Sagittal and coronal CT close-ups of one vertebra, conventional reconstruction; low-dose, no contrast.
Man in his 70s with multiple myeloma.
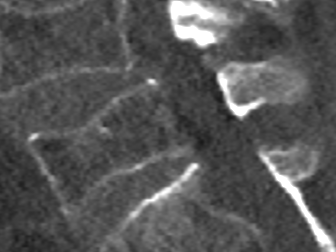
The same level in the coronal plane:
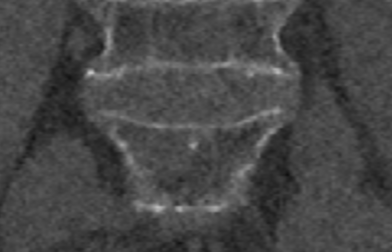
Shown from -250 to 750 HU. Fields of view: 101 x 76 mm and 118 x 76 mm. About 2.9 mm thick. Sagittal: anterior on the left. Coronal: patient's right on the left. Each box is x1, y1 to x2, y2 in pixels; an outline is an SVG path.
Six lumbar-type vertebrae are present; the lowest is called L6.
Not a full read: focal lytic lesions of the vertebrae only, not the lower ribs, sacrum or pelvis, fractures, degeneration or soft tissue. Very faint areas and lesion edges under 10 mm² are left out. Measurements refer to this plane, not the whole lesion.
The pictures show the lumbar spine.
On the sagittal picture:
Lytic lesion, partly visible, at x1=0 y1=15 x2=25 y2=42. 7 x 5 mm lytic lesion, at x1=33 y1=19 x2=50 y2=40. Lytic lesion, 12 x 9 mm, seen as 2 separate areas, of which the first was measured, x1=89 y1=35 x2=122 y2=66 and outline M104 0H113L115 18H104L100 26L90 28V19L84 12L97 13L102 8Z; about 10 HU inside. Lytic lesion, 21 x 8 mm, outline M49 139L62 141L72 152L70 157L76 166L70 173L85 180V192L81 198H75L58 187L64 181L51 169L50 163L41 152V141Z; about -10 HU inside. 16 x 11 mm lytic lesion, at x1=126 y1=111 x2=169 y2=156; about 10 HU inside.
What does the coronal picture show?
25 x 14 mm lytic lesion, outline M121 7L157 10L164 14L177 10L181 14V21L173 30H165L160 26L156 31H148L141 43L133 50H127L123 56H117L118 62L115 63L117 46L114 42V31Z; about -10 HU inside. 10 x 8 mm lytic lesion, seen as 2 separate areas, of which the first was measured, x1=228 y1=2 x2=256 y2=31 and x1=241 y1=28 x2=262 y2=50; about -10 HU inside. 36 x 14 mm lytic lesion, outline M255 124L259 126V131L253 135L252 141L246 140L236 154L220 167L223 172L230 174L220 188L195 193L189 187H183L178 193L160 190L157 182L161 178L184 176L190 170L205 169L204 165L195 164V155L203 142L214 147L218 143L219 133L238 136Z; about 0 HU inside.
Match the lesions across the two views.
The lesion at x1=33 y1=19 x2=50 y2=40 (sagittal) is the one at x1=114 y1=7 x2=181 y2=63 (coronal): 5 mm front to back, 20 mm side to side, 17 mm tall.
Sagittal x1=41 y1=139 x2=85 y2=198 matches coronal x1=157 y1=124 x2=259 y2=193; AP 13 mm, transverse 31 mm, craniocaudal 21 mm.